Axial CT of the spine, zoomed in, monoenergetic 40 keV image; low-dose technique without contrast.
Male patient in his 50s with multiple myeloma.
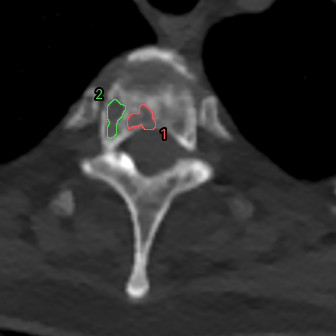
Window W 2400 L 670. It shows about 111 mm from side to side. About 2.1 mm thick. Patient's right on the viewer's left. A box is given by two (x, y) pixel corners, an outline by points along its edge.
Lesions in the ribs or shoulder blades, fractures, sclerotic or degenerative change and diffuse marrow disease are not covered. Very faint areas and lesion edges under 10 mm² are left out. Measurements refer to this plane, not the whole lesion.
Region: thoracic spine.
The vertebra's cross-section is at (84, 87)-(210, 296).
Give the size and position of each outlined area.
1. 9 by 8 mm osteolytic lesion, outline (142, 105) (150, 111) (154, 126) (145, 128) (140, 123) (129, 127) (129, 117) (138, 114).
2. 12 by 5 mm osteolytic lesion, outline (114, 100) (124, 106) (124, 109) (116, 120) (115, 133) (110, 137) (108, 136) (110, 124) (108, 106).